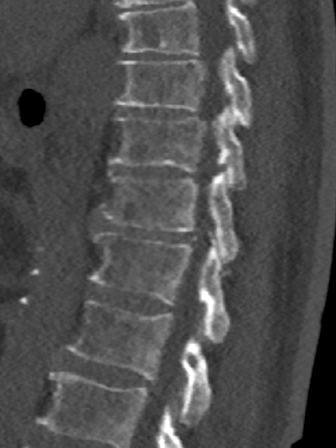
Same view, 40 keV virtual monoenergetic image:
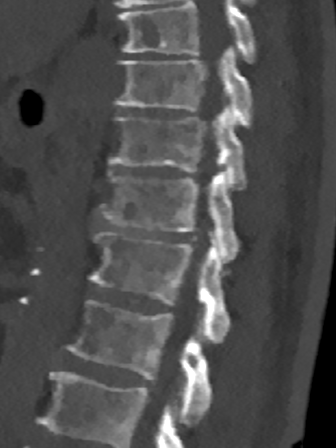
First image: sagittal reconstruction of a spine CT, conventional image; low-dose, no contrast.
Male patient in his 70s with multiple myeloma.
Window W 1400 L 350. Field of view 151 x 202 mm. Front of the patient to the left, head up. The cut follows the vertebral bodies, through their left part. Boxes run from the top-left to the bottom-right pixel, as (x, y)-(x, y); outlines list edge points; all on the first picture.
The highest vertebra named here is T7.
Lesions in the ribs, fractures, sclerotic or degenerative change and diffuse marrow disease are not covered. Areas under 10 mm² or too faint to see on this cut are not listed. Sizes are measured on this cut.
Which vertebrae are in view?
Levels shown: T7 to L2.
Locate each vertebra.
T7: (117, 0)-(250, 6)
T8: (119, 0)-(255, 61)
T9: (115, 48)-(250, 127)
T10: (109, 108)-(244, 189)
T11: (99, 172)-(239, 261)
T12: (89, 232)-(229, 341)
L1: (67, 301)-(211, 424)
L2: (37, 373)-(183, 447)
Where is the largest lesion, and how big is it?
Lytic lesion, 16 by 11 mm, at (135, 16)-(159, 46).
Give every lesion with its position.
- Lytic lesion, 16 by 11 mm, at (135, 16)-(159, 46).
- Lytic lesion, 6 by 4 mm, at (158, 127)-(167, 137).
- Lytic lesion, 5 by 2 mm, at (184, 124)-(194, 129).
- Lytic lesion, 8 by 6 mm, at (123, 202)-(135, 218).
- Lytic lesion, 11 by 7 mm, at (110, 238)-(131, 258).
- Lytic lesion, 11 by 7 mm, seen as 3 separate areas, of which the first was measured, (91, 308)-(114, 328), (82, 340)-(96, 353) and (87, 326)-(98, 334).